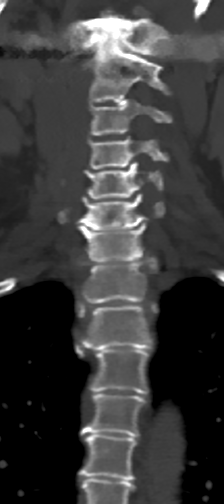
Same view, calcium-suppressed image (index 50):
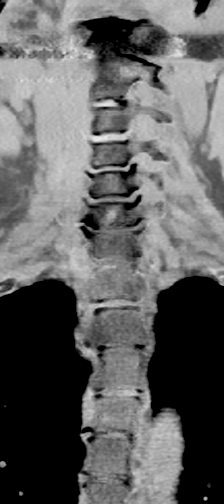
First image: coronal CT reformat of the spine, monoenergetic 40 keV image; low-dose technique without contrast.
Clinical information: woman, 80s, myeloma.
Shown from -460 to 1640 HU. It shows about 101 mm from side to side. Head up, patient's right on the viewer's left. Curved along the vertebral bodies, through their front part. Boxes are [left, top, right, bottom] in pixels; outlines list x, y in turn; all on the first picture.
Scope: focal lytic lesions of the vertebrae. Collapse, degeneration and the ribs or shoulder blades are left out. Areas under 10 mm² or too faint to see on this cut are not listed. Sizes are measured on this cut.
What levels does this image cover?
Vertebrae in view: C1 to T6.
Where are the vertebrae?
C1: [72, 16, 163, 54]
C2: [89, 40, 167, 102]
C3: [89, 100, 170, 136]
C4: [91, 139, 167, 169]
C5: [85, 163, 163, 199]
C6: [58, 194, 164, 229]
C7: [79, 226, 144, 261]
T1: [83, 263, 146, 302]
T2: [83, 306, 152, 349]
T3: [91, 349, 148, 392]
T4: [83, 394, 144, 435]
T5: [81, 435, 136, 479]
T6: [83, 479, 134, 503]
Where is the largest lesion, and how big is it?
8 x 4 mm focal lytic lesion, at [120, 67, 136, 76].
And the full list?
- 8 x 4 mm focal lytic lesion, at [120, 67, 136, 76].
- 6 x 4 mm focal lytic lesion, at [106, 209, 115, 220].